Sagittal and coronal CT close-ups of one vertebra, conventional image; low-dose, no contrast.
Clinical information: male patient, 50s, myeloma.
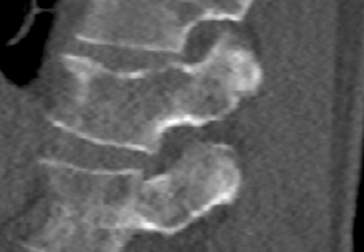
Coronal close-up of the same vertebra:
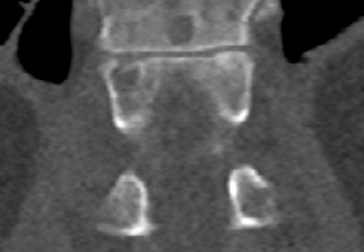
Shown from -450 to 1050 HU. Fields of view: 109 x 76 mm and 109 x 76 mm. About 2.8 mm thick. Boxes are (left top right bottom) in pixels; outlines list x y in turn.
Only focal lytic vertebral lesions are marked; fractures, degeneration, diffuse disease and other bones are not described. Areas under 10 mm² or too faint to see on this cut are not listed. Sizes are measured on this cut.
Region: thoracic and lumbar spine.
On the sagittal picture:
8 x 6 mm focal osteolytic lesion, at (177 2 201 21). Focal osteolytic lesion, 10 x 7 mm, at (89 76 115 102). Focal osteolytic lesion, 13 x 7 mm, at (147 68 189 95). 10 x 6 mm focal osteolytic lesion, at (104 175 127 203).
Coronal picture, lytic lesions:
9 x 8 mm focal osteolytic lesion, at (112 66 140 92).
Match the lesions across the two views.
The lesion at (147 68 189 95) (sagittal) is the one at (112 66 140 92) (coronal): 13 mm front to back, 8 mm side to side, 8 mm tall.